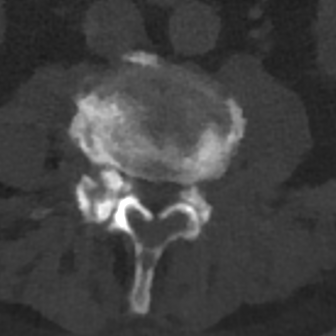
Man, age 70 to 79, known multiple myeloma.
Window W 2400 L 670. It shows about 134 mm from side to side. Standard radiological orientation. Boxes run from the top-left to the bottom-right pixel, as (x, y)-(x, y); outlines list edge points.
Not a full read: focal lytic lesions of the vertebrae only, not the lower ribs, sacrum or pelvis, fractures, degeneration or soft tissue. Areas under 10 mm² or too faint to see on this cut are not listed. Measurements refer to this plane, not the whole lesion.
Axial CT slice, enlarged on the vertebra, monoenergetic 40 keV image; non-contrast, dual-layer spectral CT.
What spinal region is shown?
Lumbar spine.
Vertebra: (69, 52)-(242, 313).
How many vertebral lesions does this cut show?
One focal lytic lesion.
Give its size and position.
- Focal lytic lesion, 23 x 14 mm, outline (176, 213) (181, 213) (185, 216) (185, 227) (175, 232) (170, 232) (162, 242) (151, 247) (145, 246) (145, 241) (135, 231) (130, 221) (130, 217) (133, 214) (148, 223) (156, 218) (162, 221).